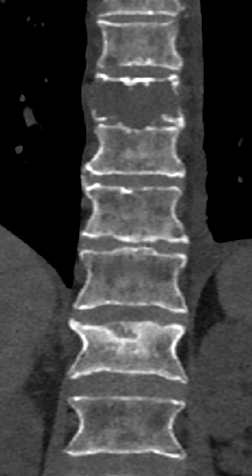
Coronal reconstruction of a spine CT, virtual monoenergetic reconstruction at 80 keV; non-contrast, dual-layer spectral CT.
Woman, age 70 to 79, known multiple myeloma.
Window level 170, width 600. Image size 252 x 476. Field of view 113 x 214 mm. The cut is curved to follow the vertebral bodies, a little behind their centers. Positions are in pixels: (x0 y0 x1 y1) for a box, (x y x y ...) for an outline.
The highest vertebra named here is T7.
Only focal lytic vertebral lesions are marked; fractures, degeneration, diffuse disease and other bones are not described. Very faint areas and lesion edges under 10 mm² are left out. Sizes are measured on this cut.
The image shows T7 to L2.
Findings:
Lytic lesion, 6 by 5 mm, at (105 56 117 66). 5 by 3 mm lytic lesion, at (115 37 122 46). 36 by 17 mm lytic lesion, outline (161 81 168 81 173 90 175 117 162 113 157 118 137 112 126 112 114 117 97 116 96 111 103 103 103 82 122 82 130 89 138 83 149 85 151 82). 7 by 4 mm lytic lesion, at (155 207 169 215). 6 by 4 mm lytic lesion, at (171 227 183 237). Lytic lesion, 11 by 6 mm, at (148 266 172 280). 7 by 4 mm lytic lesion, at (157 342 166 356).
In all, seven lytic lesions on this image. Largest: 36 by 17 mm.